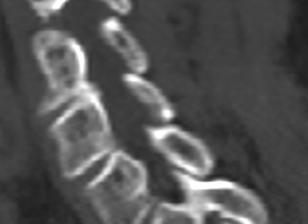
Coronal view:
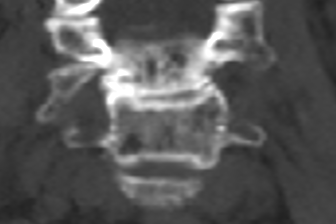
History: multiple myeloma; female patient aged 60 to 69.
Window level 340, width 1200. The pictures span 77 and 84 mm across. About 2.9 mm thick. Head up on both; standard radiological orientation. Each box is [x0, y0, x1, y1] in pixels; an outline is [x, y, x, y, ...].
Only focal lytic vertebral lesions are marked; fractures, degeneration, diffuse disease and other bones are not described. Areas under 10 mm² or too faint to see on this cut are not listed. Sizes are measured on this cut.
Two enlarged CT reformats of a vertebra, sagittal then coronal, standard (polyenergetic) image; low-dose, no contrast.
The pictures show the cervical and thoracic spine.
The pictures are centered on C6. Also in view: C4, C5, C7 and T1.
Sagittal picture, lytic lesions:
Focal osteolytic lesion, 6 by 4 mm, at [73, 110, 87, 133].
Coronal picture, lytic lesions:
- Focal osteolytic lesion, 5 by 4 mm, at [121, 133, 140, 153].
- Focal osteolytic lesion, 6 by 4 mm, at [193, 105, 216, 124].
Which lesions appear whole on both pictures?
The lesion at [73, 110, 87, 133] (sagittal) is the one at [193, 105, 216, 124] (coronal): 4 mm front to back, 6 mm side to side, 6 mm tall.